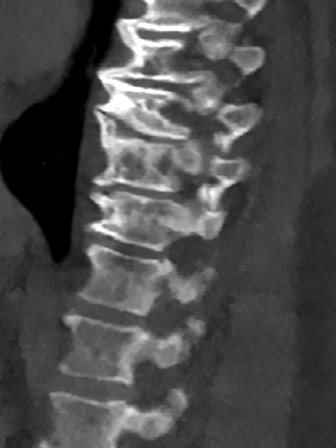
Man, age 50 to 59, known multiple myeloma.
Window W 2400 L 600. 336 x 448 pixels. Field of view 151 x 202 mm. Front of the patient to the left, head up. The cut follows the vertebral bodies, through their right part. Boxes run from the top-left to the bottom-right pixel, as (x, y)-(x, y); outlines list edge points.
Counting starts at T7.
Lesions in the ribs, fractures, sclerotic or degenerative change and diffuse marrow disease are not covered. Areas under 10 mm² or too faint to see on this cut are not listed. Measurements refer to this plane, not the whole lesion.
Spine CT, sagittal reformat, monoenergetic 40 keV image; unenhanced low-dose dual-energy scan.
Levels shown: T7 to L2.
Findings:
| Finding | Size | Location |
|---|---|---|
| lytic lesion | 6 mm | seen as 3 separate areas, of which the first was measured, (121, 152)-(133, 165), (135, 165)-(144, 173) and (127, 169)-(133, 178) |
| lytic lesion | 11 mm | (112, 256)-(134, 270) |
| lytic lesion | partly visible | (49, 439)-(60, 447) |